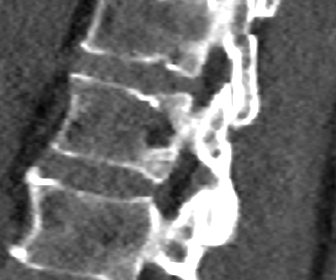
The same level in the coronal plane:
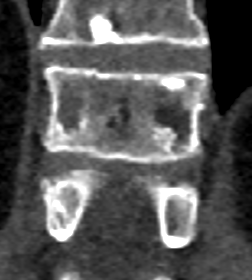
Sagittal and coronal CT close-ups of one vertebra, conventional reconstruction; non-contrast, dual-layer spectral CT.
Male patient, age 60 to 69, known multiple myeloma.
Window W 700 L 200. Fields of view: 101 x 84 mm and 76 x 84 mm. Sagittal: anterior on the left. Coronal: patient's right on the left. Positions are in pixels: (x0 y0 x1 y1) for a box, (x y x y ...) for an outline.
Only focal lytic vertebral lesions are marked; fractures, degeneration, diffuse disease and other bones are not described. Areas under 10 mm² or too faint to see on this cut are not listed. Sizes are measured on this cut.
Region: thoracic and lumbar spine.
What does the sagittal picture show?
Lytic lesion, 6 mm, at (67 123 83 139). 9 mm lytic lesion, at (146 121 171 146); attenuation near -10 HU. Lytic lesion, 6 mm, at (42 211 60 228).
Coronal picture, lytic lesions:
12 mm lytic lesion, at (57 87 82 127); attenuation near 60 HU. 13 mm lytic lesion, at (154 104 189 141); attenuation near -10 HU.
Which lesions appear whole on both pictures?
The lesion at (146 121 171 146) (sagittal) is the one at (154 104 189 141) (coronal): 8 mm front to back, 11 mm side to side, 11 mm tall.